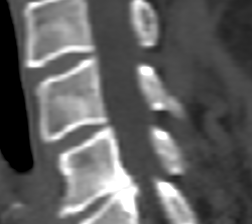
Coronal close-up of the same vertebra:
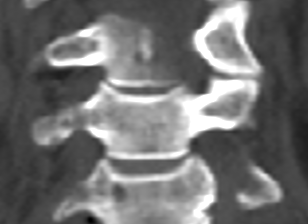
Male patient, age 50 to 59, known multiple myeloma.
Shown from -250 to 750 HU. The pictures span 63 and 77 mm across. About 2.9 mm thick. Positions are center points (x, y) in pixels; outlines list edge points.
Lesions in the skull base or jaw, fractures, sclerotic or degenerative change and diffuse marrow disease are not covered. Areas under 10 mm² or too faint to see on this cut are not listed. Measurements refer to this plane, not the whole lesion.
Spine CT, one level in sagittal and coronal reformats, conventional image; low-dose technique without contrast.
Region: cervical spine.
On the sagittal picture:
No focal lytic lesion is marked on this image.
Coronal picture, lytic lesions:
No focal lytic lesion is marked on this image.